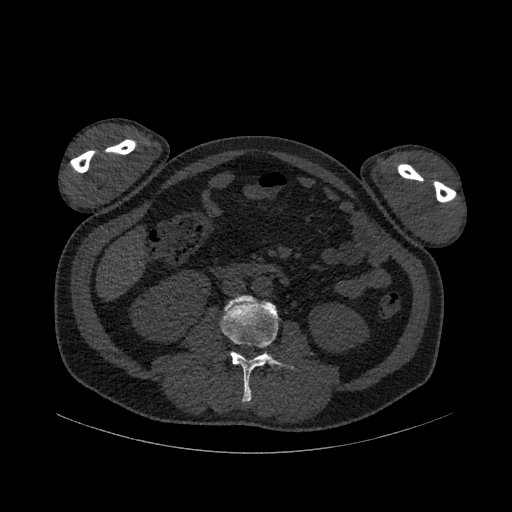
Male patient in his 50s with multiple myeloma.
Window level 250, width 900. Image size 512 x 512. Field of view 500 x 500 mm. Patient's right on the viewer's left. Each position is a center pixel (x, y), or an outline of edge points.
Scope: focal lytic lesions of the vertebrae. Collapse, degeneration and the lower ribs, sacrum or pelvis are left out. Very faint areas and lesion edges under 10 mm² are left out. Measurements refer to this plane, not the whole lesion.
CT, axial slice, full field of view, conventional reconstruction; non-contrast, dual-layer spectral CT.
Region: lumbar spine.
The slice passes through L3.
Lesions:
No focal lytic lesion is marked on this image.